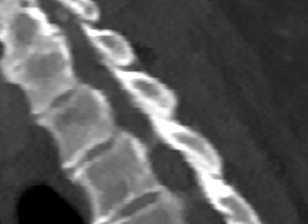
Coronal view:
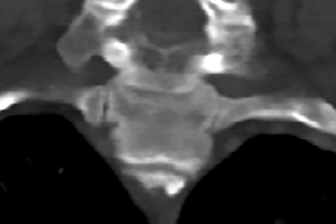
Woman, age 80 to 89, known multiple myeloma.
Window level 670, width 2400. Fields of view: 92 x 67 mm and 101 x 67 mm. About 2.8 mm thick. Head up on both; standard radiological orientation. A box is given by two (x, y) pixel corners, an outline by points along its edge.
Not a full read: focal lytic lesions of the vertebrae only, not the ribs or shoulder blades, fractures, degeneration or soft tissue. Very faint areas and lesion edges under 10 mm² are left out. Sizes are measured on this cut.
Spine CT, one level in sagittal and coronal reformats, monoenergetic 40 keV image; low-dose technique without contrast.
Cervical and thoracic spine.
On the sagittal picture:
No lytic lesion was outlined on this cut.
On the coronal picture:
No lytic lesion is recorded on this cut.